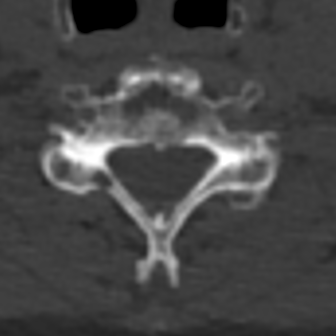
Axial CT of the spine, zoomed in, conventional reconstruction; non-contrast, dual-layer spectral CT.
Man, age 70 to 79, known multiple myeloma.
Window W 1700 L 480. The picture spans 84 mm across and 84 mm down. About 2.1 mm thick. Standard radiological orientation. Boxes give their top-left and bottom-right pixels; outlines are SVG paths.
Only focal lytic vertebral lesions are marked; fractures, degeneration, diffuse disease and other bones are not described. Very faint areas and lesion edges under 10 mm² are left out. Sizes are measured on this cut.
Cervical spine.
The vertebra's cross-section is at x1=40 y1=69 x2=275 y2=282.
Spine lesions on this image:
19 x 9 mm osteolytic lesion, outline M153 85H161L171 95L197 105L201 113L188 122L160 107H146L139 115L125 114V101Z.
Summary: one osteolytic lesion.